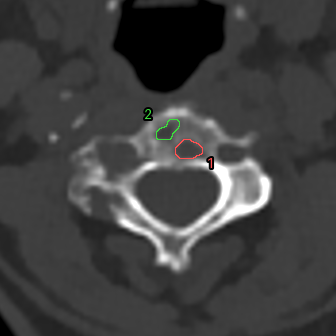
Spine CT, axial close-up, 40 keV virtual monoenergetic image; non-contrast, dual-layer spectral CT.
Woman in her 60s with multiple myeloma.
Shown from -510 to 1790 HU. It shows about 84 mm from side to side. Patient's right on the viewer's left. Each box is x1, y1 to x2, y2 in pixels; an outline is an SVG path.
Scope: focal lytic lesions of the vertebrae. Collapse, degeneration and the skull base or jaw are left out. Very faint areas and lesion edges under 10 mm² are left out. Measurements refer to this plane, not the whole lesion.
The slice lies in the cervical spine.
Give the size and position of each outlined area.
1. Focal lytic lesion, 6 x 4 mm, at x1=176 y1=140 x2=201 y2=157.
2. Focal lytic lesion, 6 x 3 mm, at x1=157 y1=120 x2=178 y2=138.